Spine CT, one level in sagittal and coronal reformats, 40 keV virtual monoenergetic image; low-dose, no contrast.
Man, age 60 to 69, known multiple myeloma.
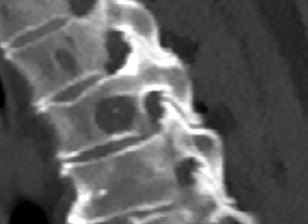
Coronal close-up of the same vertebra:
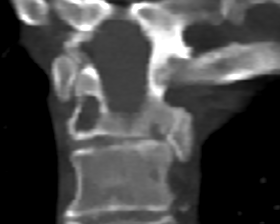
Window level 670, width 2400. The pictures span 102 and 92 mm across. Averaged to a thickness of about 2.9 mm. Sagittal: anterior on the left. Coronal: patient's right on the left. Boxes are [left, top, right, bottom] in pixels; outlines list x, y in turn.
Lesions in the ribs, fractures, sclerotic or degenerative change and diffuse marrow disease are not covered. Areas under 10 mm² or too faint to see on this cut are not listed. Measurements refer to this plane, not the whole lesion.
Thoracic spine.
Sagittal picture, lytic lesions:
- 10 x 5 mm lytic lesion, in 2 parts (size of the first), [56, 48, 76, 74] and [39, 47, 52, 79].
- 12 x 5 mm lytic lesion, outline [75, 106, 84, 108, 88, 114, 90, 137, 78, 128, 80, 120, 69, 112].
- 14 x 12 mm lytic lesion, at [95, 97, 135, 132].
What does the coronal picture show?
- 12 x 8 mm lytic lesion, at [75, 96, 100, 130].
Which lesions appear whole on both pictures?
Sagittal [95, 97, 135, 132] matches coronal [75, 96, 100, 130].